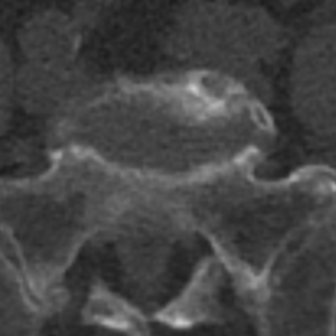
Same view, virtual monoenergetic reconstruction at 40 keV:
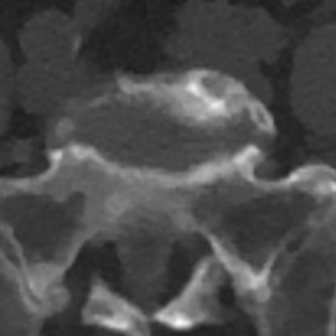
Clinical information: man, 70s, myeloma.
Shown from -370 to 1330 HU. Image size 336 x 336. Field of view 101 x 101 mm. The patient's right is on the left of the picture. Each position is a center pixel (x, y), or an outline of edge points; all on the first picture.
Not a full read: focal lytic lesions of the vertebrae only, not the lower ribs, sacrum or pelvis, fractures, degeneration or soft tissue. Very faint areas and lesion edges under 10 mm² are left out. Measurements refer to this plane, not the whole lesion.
Top picture: transverse CT image centered on the spine, conventional image; unenhanced low-dose dual-energy scan.
The slice lies in the lumbar spine.
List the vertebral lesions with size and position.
No lytic lesion is recorded on this cut.